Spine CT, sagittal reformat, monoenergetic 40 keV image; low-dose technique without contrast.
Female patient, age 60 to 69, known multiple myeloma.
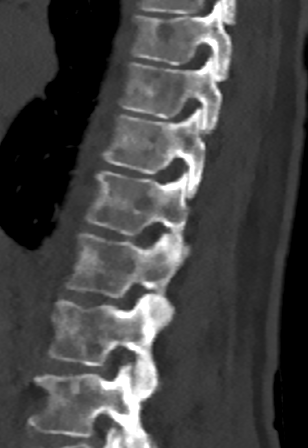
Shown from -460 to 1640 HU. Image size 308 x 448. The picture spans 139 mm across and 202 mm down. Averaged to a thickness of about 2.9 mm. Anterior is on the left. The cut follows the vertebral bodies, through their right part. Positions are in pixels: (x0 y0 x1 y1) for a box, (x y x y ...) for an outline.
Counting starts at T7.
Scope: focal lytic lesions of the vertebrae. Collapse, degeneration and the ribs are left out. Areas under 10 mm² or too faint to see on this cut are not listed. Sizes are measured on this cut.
Vertebrae in view: T7 to L3.
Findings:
Focal osteolytic lesion, 8 mm, at (157 23 173 41). Focal osteolytic lesion, 10 mm, at (95 276 115 289). Focal osteolytic lesion, 8 mm, at (87 342 102 353). 6 mm focal osteolytic lesion, at (58 382 69 387).
Total: four focal osteolytic lesions.